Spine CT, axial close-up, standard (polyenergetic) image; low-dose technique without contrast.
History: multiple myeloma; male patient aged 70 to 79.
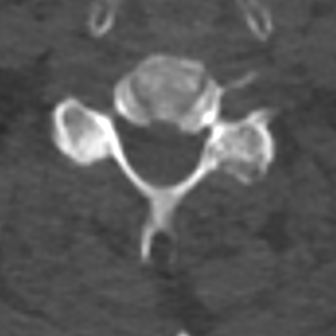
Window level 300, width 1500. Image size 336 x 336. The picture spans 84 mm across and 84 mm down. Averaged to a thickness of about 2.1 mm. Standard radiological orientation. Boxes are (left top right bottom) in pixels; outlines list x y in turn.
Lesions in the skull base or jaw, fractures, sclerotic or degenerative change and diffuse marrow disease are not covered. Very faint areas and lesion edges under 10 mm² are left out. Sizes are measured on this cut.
Region: cervical spine.
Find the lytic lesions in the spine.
No lytic lesion was outlined on this cut.